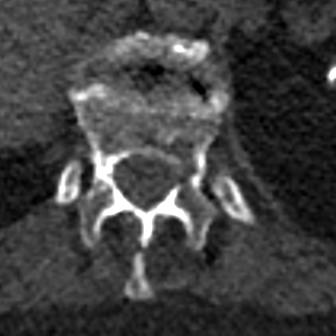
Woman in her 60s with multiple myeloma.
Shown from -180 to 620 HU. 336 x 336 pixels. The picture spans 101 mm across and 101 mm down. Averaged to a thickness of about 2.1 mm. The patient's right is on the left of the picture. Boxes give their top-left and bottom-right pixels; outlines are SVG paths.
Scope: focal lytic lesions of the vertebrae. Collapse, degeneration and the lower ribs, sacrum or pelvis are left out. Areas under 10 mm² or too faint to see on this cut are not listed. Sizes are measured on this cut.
Axial CT slice, enlarged on the vertebra, conventional reconstruction; unenhanced low-dose dual-energy scan.
The slice lies in the thoracic and lumbar spine.
Levels in the slice: T11, T12 and L1.
Lesions:
| Finding | Size | Location |
|---|---|---|
| osteolytic lesion | 21 x 8 mm | outline M179 138L192 144L190 153L195 171L189 178L188 206L180 196L185 185L183 172L186 165L175 154L167 151Z |